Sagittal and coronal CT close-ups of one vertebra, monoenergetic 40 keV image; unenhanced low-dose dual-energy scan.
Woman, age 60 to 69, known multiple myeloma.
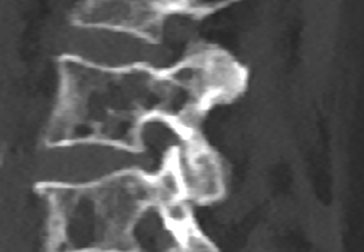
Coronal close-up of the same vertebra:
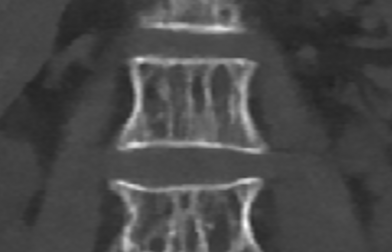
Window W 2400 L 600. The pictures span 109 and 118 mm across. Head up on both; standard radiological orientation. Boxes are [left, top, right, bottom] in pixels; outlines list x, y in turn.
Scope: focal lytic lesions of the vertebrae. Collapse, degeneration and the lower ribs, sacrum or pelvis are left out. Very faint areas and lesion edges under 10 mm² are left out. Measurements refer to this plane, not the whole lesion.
Region: lumbar spine.
The pictures are centered on L3. Also in view: L2 and L4.
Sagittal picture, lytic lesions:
27 by 17 mm osteolytic lesion, outline [135, 73, 142, 75, 143, 86, 158, 98, 158, 102, 146, 108, 140, 100, 135, 99, 127, 114, 107, 109, 110, 117, 130, 122, 126, 138, 112, 137, 96, 119, 89, 123, 88, 134, 77, 135, 75, 128, 88, 112, 86, 104, 89, 94, 93, 90, 104, 89, 109, 82, 121, 80, 125, 74]. Osteolytic lesion, 15 by 10 mm, in 2 parts (size of the first), outline [83, 198, 93, 201, 94, 212, 103, 221, 103, 238, 89, 247, 76, 247, 69, 240, 69, 213] and [118, 192, 127, 209].
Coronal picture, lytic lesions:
23 by 12 mm osteolytic lesion, in 4 parts (size of the first), outline [175, 65, 181, 67, 184, 86, 174, 91, 164, 76, 159, 79, 155, 91, 164, 102, 165, 109, 157, 113, 155, 118, 165, 122, 168, 132, 163, 137, 157, 137, 150, 126, 152, 120, 143, 109, 143, 86, 154, 70, 167, 70], outline [220, 64, 229, 72, 230, 89, 232, 92, 235, 91, 227, 95, 227, 114, 230, 122, 240, 128, 243, 134, 242, 142, 222, 141, 218, 138, 218, 116, 211, 94, 211, 73], outline [201, 67, 204, 68, 201, 73, 204, 103, 197, 111, 195, 97, 192, 94, 192, 79, 195, 70] and [172, 95, 184, 136]. Partly shown osteolytic lesion, in 4 parts, outline [223, 190, 233, 191, 240, 204, 240, 217, 229, 220, 230, 225, 236, 228, 236, 238, 230, 242, 227, 251, 208, 251, 208, 232, 214, 225, 205, 220, 199, 209, 205, 203, 202, 198, 204, 196, 212, 196, 216, 202, 222, 202], outline [145, 192, 153, 192, 157, 196, 167, 198, 171, 203, 171, 214, 167, 219, 157, 223, 143, 241, 138, 243, 133, 235, 143, 212, 140, 195], outline [190, 221, 194, 223, 197, 233, 194, 251, 189, 251, 185, 244, 186, 227] and [150, 236, 165, 251].